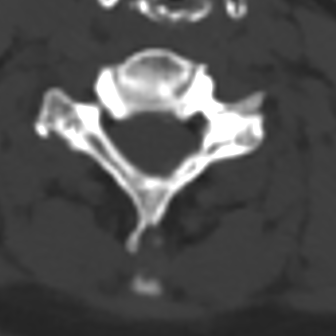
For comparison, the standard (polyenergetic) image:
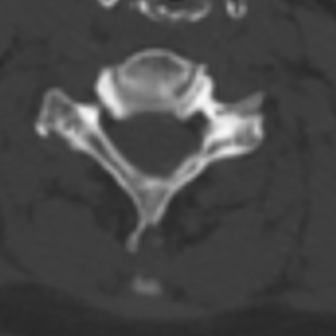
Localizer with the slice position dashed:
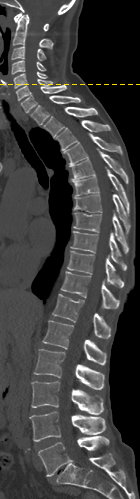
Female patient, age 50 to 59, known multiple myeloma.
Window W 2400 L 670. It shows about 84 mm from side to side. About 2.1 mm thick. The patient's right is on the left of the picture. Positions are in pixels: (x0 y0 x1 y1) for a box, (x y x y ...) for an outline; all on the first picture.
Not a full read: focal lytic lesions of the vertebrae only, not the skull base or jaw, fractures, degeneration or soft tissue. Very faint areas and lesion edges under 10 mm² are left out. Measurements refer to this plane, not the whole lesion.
First image: axial CT of the spine, zoomed in, virtual monoenergetic reconstruction at 40 keV; low-dose technique without contrast.
Levels in the slice: C5 and C6.
The vertebra's cross-section is at (36 68 264 251).
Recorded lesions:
No lytic lesion was outlined on this cut.